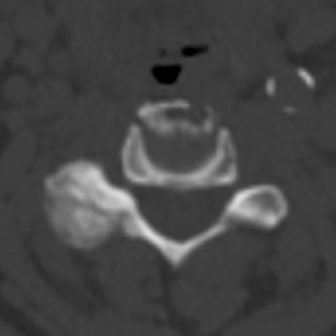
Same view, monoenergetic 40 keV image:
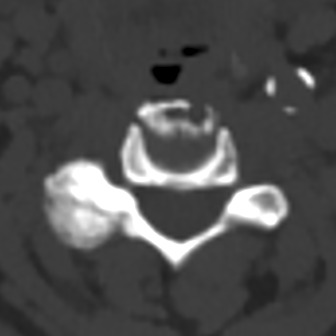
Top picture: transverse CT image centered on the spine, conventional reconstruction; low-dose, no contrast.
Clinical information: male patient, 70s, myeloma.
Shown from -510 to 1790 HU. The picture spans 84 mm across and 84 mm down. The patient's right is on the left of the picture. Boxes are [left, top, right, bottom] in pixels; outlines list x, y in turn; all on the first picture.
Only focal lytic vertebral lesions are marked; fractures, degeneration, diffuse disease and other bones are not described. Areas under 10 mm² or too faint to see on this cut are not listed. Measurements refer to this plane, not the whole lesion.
The slice lies in the cervical spine.
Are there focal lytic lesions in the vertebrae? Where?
10 mm lytic lesion, at [166, 107, 204, 122].
Summary: one lytic lesion.